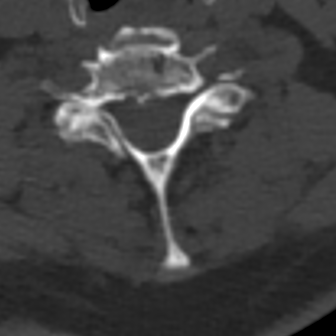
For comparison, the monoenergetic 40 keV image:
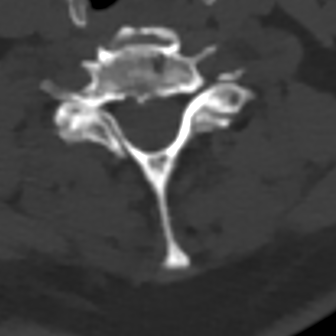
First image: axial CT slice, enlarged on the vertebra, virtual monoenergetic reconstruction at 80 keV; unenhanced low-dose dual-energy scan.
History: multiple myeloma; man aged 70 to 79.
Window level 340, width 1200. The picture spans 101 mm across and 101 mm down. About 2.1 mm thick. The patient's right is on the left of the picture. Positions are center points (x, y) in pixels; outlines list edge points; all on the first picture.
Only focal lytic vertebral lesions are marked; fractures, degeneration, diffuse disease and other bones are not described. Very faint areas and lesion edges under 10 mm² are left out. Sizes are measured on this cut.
Cervical spine.
Recorded lesions:
| Label | Size on this cut | Position |
|---|---|---|
| osteolytic lesion | 6 by 5 mm | center (158, 63) |